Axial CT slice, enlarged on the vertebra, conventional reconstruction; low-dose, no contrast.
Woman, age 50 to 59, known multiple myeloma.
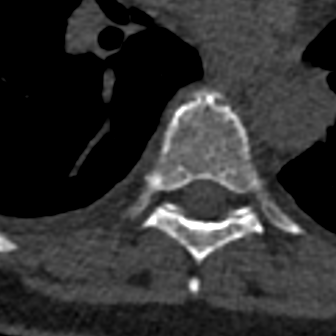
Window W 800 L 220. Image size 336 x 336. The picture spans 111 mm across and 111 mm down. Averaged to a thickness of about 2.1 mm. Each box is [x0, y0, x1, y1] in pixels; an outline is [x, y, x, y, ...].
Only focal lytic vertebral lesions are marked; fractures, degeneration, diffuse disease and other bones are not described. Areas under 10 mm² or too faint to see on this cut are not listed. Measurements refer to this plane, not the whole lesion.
Thoracic spine.
Spine lesions on this image:
[{"label": "focal lytic lesion", "size": "4 mm", "location": "[181, 126, 193, 136]"},
{"label": "focal lytic lesion", "size": "5 mm", "location": "[234, 174, 247, 186]"}]